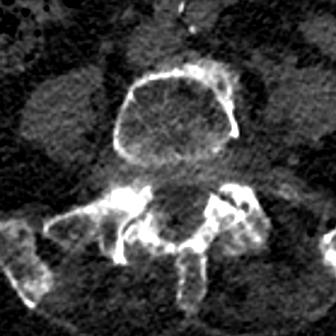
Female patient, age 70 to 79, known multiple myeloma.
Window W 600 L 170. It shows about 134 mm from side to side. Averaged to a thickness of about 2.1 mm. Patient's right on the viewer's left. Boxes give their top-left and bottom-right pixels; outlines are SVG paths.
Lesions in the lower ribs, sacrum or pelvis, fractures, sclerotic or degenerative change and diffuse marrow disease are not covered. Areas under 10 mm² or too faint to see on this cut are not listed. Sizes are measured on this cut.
Spine CT, axial close-up, conventional reconstruction; non-contrast, dual-layer spectral CT.
The slice lies in the lumbar spine.
The slice cuts parts of L4 and L5.
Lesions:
9 x 7 mm osteolytic lesion, at x1=135 y1=87 x2=156 y2=105.
6 x 4 mm osteolytic lesion, at x1=179 y1=80 x2=190 y2=93.
17 x 10 mm osteolytic lesion, outline M208 90L214 95L212 104L216 105L217 110L226 117V126L223 129L220 128V124L217 122L211 126L205 116L196 112L198 105L197 97Z.